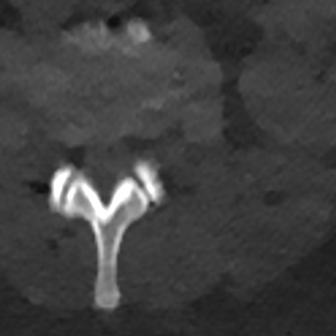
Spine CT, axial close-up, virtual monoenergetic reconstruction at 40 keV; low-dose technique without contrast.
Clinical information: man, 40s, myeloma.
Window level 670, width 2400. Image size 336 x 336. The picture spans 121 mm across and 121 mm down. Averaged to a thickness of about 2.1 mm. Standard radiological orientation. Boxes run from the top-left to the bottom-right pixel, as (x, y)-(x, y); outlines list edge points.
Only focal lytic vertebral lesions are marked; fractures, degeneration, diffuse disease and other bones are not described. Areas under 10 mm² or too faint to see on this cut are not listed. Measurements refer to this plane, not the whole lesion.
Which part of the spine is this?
The slice lies in the lumbar spine.
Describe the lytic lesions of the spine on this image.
No focal lytic lesion is marked on this image.